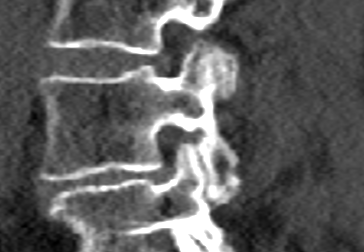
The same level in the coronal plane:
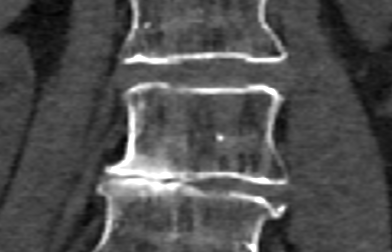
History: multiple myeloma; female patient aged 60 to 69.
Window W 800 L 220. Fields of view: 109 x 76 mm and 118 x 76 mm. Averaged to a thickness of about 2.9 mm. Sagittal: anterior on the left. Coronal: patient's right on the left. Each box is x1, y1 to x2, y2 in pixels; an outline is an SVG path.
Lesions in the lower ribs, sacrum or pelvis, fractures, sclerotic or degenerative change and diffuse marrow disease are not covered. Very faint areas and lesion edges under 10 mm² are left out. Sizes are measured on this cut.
Two enlarged CT reformats of a vertebra, sagittal then coronal, conventional image; non-contrast, dual-layer spectral CT.
The pictures show the lumbar spine.
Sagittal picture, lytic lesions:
Osteolytic lesion, partly visible, outline M76 0H87L85 21L88 29L80 31L78 38L73 37V22L70 18V10Z.
Osteolytic lesion, 1.4 x 0.7 cm, outline M103 138L115 141L130 139L133 142L132 156L124 161H115L110 156L101 162L90 160L88 156Z.
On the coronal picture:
Osteolytic lesion, partly visible, outline M141 0H153L162 7L158 26L152 27L147 21L142 27L138 26L141 20Z.
Osteolytic lesion, 0.6 x 0.4 cm, at x1=146 y1=30 x2=163 y2=44.
Osteolytic lesion, 0.8 x 0.6 cm, outline M217 28L222 31L224 48L204 49L203 42L212 38Z.
Osteolytic lesion, 0.6 x 0.4 cm, at x1=152 y1=105 x2=166 y2=122.
Osteolytic lesion, 2.3 x 0.9 cm, outline M196 94L214 101L211 107L214 110L215 125L212 151L205 154L201 160L207 165L198 171H194L189 165L197 157L200 148L196 145L190 146L187 142L188 135L184 132L190 122L185 113L187 99Z.
Osteolytic lesion, 0.9 x 0.6 cm, outline M256 149H260L259 166L253 170L248 165L240 171L239 154L250 153Z.
Osteolytic lesion, 0.6 x 0.4 cm, at x1=271 y1=159 x2=283 y2=177.
Osteolytic lesion, 0.9 x 0.4 cm, seen as 2 separate areas, of which the first was measured, outline M183 202L190 203L192 209L191 231L183 229L186 223L180 219L179 208Z and x1=135 y1=242 x2=156 y2=251.
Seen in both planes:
The lesion at x1=88 y1=138 x2=133 y2=162 (sagittal) is the one at x1=238 y1=149 x2=261 y2=171 (coronal): 14 mm front to back, 7 mm side to side, 7 mm tall.